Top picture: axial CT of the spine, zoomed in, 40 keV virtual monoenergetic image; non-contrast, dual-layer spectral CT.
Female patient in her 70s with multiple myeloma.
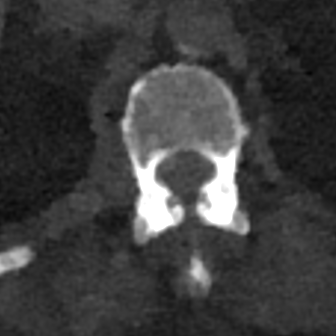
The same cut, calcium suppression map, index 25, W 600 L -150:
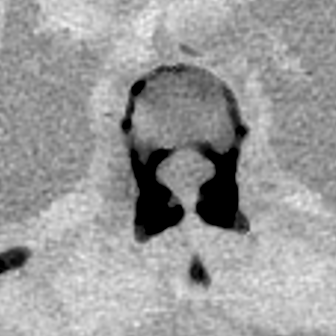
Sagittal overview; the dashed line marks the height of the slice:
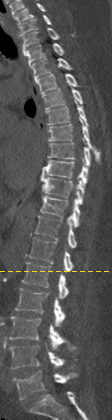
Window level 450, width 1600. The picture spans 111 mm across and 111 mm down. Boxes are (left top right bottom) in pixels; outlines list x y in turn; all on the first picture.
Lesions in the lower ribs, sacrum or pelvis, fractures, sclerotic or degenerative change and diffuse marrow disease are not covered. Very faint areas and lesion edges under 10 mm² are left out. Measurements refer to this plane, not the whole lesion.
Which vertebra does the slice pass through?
The slice cuts parts of T12 and L1.
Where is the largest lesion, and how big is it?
No focal lytic lesion is marked on this image.